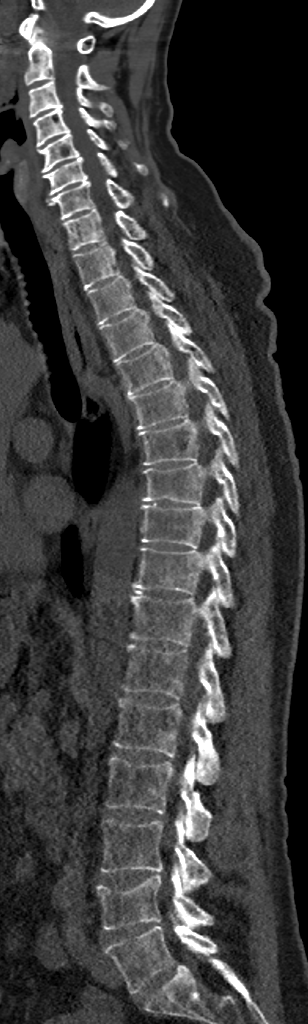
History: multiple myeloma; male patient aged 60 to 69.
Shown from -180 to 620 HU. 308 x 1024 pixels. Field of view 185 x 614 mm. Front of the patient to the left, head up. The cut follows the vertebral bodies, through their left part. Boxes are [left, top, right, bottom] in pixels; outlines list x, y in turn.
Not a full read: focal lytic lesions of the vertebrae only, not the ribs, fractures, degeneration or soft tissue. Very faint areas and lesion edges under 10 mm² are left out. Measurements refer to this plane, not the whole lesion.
Sagittal CT reformat of the spine, conventional image; unenhanced low-dose dual-energy scan.
Levels shown: C1 to L5.
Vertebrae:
C1: [19, 15, 94, 53]
C2: [24, 41, 106, 89]
C3: [29, 79, 113, 117]
C4: [34, 108, 114, 146]
C5: [38, 129, 125, 171]
C6: [43, 153, 147, 195]
C7: [49, 179, 167, 218]
T1: [63, 208, 145, 249]
T2: [73, 240, 152, 288]
T3: [88, 267, 172, 323]
T4: [100, 293, 191, 361]
T5: [117, 324, 213, 394]
T6: [128, 362, 229, 428]
T7: [139, 405, 238, 467]
T8: [144, 450, 238, 514]
T9: [140, 498, 235, 556]
T10: [133, 542, 234, 607]
T11: [131, 590, 230, 657]
T12: [125, 645, 224, 722]
L1: [114, 699, 219, 783]
L2: [106, 755, 210, 840]
L3: [101, 812, 210, 890]
L4: [96, 865, 212, 928]
L5: [106, 925, 216, 993]
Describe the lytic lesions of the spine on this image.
6 x 3 mm focal lytic lesion, at [33, 54, 37, 62]. Focal lytic lesion, 5 x 4 mm, at [52, 115, 58, 122]. Focal lytic lesion, 8 x 6 mm, at [60, 145, 69, 157]. 13 x 5 mm focal lytic lesion, at [125, 369, 138, 386]. 12 x 7 mm focal lytic lesion, at [175, 431, 186, 450]. Focal lytic lesion, 10 x 5 mm, at [129, 714, 136, 730]. 6 x 5 mm focal lytic lesion, at [133, 773, 142, 780]. Focal lytic lesion, 7 x 5 mm, at [145, 898, 153, 907].
In all, eight focal lytic lesions on this image.